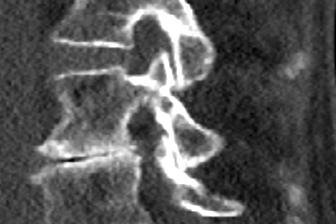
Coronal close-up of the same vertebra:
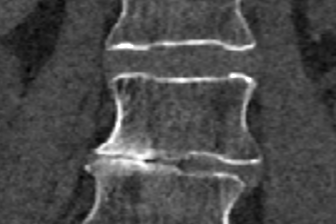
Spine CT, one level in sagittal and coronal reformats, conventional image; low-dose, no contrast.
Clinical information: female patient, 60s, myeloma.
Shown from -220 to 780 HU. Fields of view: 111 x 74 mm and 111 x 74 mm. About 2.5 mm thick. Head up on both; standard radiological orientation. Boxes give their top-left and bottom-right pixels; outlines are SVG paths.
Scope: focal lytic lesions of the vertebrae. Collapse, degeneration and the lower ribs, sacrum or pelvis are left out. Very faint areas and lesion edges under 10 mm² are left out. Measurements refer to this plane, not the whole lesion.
The pictures show the lumbar spine.
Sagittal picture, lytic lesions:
Focal lytic lesion, 13 x 6 mm, outline M92 77H103L104 90L86 91L81 103L76 104L73 96L74 87L83 80L89 84Z. Focal lytic lesion, 8 x 5 mm, at x1=89 y1=173 x2=105 y2=196.
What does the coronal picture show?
Focal lytic lesion, 7 x 4 mm, at x1=118 y1=80 x2=137 y2=93. Focal lytic lesion, 8 x 5 mm, at x1=123 y1=176 x2=139 y2=198.
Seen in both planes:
The lesion at x1=73 y1=77 x2=104 y2=104 (sagittal) is the one at x1=118 y1=80 x2=137 y2=93 (coronal).
The lesion at x1=89 y1=173 x2=105 y2=196 (sagittal) is the one at x1=123 y1=176 x2=139 y2=198 (coronal).